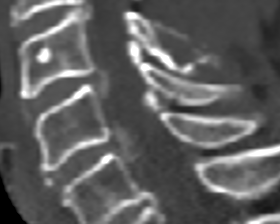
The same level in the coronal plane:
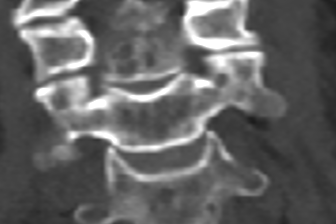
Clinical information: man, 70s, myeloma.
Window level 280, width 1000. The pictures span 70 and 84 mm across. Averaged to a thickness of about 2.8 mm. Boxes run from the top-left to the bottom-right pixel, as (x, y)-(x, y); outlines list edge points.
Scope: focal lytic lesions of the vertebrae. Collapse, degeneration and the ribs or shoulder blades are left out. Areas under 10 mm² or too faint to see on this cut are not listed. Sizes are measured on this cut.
Two enlarged CT reformats of a vertebra, sagittal then coronal, conventional image; unenhanced low-dose dual-energy scan.
Region: cervical spine.
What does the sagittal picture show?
Focal lytic lesion, 0.9 x 0.5 cm, at (78, 99)-(99, 134). 0.7 x 0.5 cm focal lytic lesion, at (98, 169)-(123, 191).
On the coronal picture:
1.5 x 0.9 cm focal lytic lesion, outline (157, 102) (167, 103) (170, 108) (178, 105) (183, 109) (183, 114) (169, 124) (163, 137) (155, 137) (152, 131) (124, 119) (125, 110) (129, 110) (134, 117) (144, 110) (152, 115).
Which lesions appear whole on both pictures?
Sagittal (78, 99)-(99, 134) matches coronal (124, 102)-(183, 137); AP 5 mm, transverse 15 mm, craniocaudal 9 mm.